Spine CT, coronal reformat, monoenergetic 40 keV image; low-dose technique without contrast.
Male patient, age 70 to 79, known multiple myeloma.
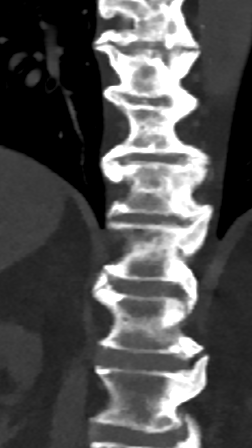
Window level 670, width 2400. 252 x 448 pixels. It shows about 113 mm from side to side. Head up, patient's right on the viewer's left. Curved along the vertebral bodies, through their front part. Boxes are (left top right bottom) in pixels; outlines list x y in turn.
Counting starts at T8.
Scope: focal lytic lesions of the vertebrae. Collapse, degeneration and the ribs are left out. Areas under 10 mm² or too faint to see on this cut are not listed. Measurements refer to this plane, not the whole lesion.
Levels shown: T8 to L3.
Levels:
T8: (97 0 195 47)
T9: (97 45 197 102)
T10: (103 98 206 160)
T11: (101 159 211 217)
T12: (99 215 209 301)
L1: (92 282 202 357)
L2: (91 358 206 432)
L3: (90 440 195 447)
Lesions:
- Focal lytic lesion, 7 mm, at (153 343 167 348).
- Focal lytic lesion, 18 mm, at (125 377 163 399).